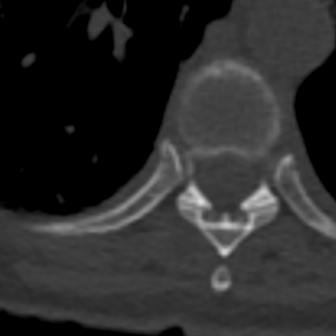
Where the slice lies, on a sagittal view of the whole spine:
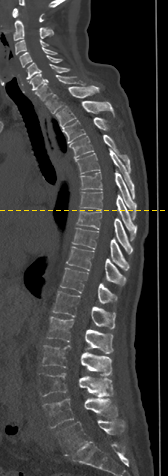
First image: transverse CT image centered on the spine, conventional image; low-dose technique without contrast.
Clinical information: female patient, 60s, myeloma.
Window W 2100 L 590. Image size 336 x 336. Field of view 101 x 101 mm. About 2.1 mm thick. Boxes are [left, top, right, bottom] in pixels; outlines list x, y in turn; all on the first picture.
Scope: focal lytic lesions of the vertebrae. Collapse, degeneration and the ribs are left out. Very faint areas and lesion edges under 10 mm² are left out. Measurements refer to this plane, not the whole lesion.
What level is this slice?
Levels in the slice: T6, T7 and T8.
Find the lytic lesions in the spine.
No lytic lesion is recorded on this cut.